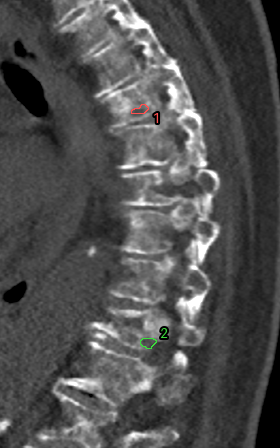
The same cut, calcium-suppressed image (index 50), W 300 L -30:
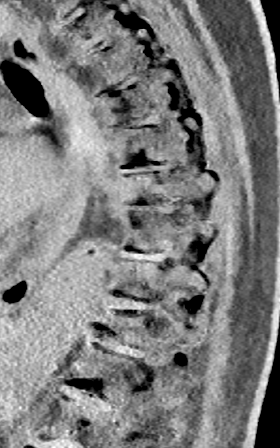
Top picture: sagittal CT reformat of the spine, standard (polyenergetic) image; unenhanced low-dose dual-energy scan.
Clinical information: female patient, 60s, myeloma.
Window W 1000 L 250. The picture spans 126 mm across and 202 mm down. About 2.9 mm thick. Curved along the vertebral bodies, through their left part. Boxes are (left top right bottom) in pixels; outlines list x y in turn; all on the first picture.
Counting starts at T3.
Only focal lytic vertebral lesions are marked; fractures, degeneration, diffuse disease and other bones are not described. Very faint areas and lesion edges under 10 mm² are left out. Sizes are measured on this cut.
Vertebrae in view: T3 to L1.
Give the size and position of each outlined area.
1. 0.7 x 0.3 cm focal osteolytic lesion, at (132 105 147 112).
2. Focal osteolytic lesion, 0.7 x 0.4 cm, at (141 339 155 347).